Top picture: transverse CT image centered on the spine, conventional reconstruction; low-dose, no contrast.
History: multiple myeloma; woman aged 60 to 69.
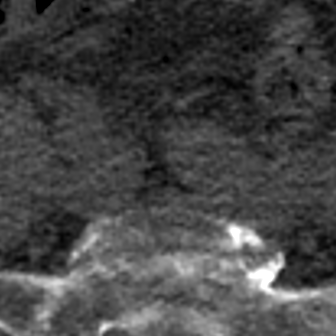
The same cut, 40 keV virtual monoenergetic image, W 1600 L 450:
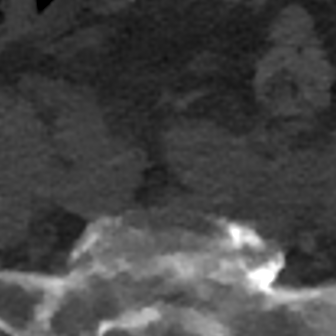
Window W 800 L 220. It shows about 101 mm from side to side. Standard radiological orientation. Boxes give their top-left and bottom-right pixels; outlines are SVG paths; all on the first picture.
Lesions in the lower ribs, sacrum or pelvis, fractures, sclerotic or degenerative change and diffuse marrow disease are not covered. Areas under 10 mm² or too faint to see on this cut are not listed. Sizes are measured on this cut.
Region: lumbar spine.
Vertebra: x1=83 y1=216 x2=258 y2=248.
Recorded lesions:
No focal lytic lesion is marked on this image.